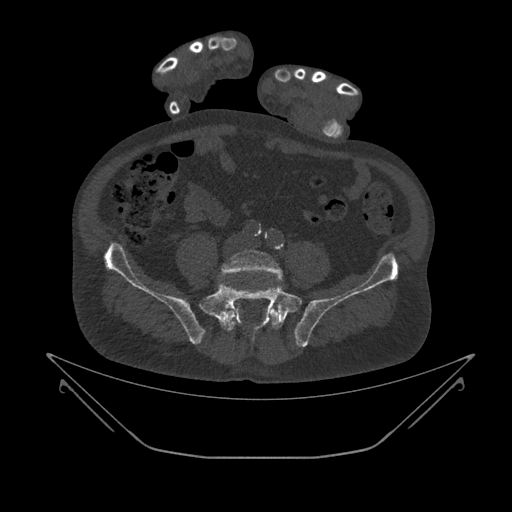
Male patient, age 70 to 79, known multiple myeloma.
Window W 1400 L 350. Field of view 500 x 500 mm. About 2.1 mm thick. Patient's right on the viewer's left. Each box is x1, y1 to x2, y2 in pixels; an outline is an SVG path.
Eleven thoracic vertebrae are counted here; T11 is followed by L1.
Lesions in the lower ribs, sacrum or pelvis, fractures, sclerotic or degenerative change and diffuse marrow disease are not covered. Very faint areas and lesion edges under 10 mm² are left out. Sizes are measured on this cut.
Axial CT slice of the trunk, standard (polyenergetic) image; unenhanced low-dose dual-energy scan.
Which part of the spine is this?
Lumbar spine.
This is L5.
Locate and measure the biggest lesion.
No lytic lesion was outlined on this cut.